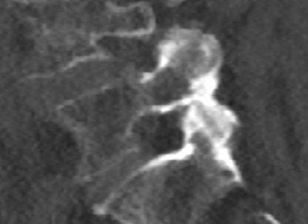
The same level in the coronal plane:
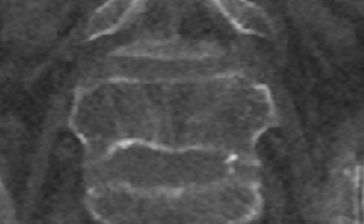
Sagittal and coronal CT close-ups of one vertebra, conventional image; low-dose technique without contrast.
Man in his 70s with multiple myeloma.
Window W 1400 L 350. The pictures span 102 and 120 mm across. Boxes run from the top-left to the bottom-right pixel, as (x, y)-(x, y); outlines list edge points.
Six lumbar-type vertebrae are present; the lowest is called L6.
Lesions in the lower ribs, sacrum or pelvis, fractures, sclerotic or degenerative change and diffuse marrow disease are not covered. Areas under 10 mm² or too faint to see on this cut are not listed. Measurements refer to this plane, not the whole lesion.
Region: lumbar spine.
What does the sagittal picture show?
Partly visible focal lytic lesion, at (85, 0)-(104, 13). Focal lytic lesion, 6 x 4 mm, at (132, 11)-(143, 27). 14 x 6 mm focal lytic lesion, outline (125, 85) (135, 92) (128, 95) (130, 102) (124, 102) (121, 98) (114, 105) (106, 103) (103, 106) (96, 106) (97, 95) (103, 94) (106, 89).
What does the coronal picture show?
7 x 5 mm focal lytic lesion, at (169, 96)-(186, 115). 10 x 6 mm focal lytic lesion, at (223, 101)-(241, 129).